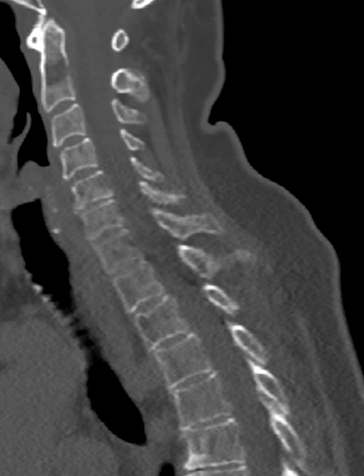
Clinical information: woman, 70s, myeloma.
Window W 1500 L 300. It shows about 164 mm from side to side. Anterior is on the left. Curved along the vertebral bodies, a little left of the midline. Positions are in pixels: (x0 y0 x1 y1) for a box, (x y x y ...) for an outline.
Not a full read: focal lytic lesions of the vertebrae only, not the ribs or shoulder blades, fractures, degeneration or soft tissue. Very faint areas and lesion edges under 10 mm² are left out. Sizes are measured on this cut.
Spine CT, sagittal reformat, conventional reconstruction; low-dose technique without contrast.
Vertebrae in view: C1 to T6.
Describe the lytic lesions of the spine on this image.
Focal osteolytic lesion, 1.3 x 0.9 cm, at (46 60 66 84).
Focal osteolytic lesion, 0.7 x 0.4 cm, at (121 289 133 299).
Focal osteolytic lesion, 1.2 x 0.4 cm, at (140 317 156 339).
Focal osteolytic lesion, 1.0 x 0.5 cm, at (170 359 182 379).
Focal osteolytic lesion, 0.8 x 0.3 cm, at (209 436 216 453).